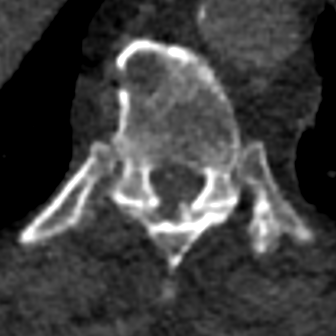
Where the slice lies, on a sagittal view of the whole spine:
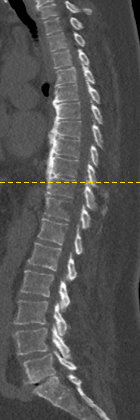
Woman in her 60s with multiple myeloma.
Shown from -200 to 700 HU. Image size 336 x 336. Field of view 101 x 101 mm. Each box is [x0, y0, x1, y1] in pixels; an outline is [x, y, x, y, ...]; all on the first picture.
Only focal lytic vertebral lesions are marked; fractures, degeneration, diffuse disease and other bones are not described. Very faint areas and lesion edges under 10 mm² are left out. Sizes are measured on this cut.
First image: transverse CT image centered on the spine, standard (polyenergetic) image; non-contrast, dual-layer spectral CT.
Levels in the slice: T9 and T10.
Vertebra: [110, 37, 269, 251].
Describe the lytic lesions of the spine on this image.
Osteolytic lesion, 1.5 x 1.2 cm, seen as 2 separate areas, of which the first was measured, [120, 55, 168, 95] and [133, 99, 150, 123].
In all, one osteolytic lesion on this image.